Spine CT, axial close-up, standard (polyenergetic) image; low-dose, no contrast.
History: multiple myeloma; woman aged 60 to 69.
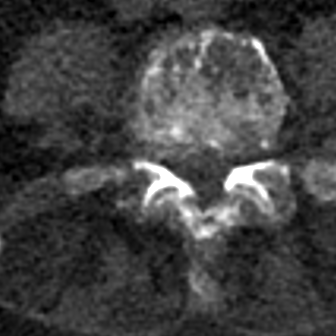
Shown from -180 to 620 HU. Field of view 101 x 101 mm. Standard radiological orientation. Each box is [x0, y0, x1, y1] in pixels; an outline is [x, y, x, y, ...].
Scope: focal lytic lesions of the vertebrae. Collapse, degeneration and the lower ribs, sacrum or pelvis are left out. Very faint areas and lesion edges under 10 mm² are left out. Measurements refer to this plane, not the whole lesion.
Region: lumbar spine.
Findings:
6 x 5 mm lytic lesion, seen as 2 separate areas, of which the first was measured, [176, 49, 193, 67] and [162, 58, 172, 75]. 7 x 6 mm lytic lesion, at [211, 46, 231, 67]. Lytic lesion, 4 x 4 mm, at [258, 93, 270, 105].
Summary: three lytic lesions.